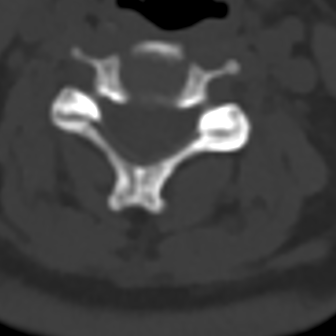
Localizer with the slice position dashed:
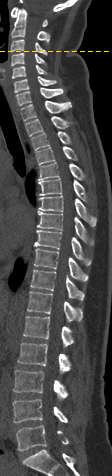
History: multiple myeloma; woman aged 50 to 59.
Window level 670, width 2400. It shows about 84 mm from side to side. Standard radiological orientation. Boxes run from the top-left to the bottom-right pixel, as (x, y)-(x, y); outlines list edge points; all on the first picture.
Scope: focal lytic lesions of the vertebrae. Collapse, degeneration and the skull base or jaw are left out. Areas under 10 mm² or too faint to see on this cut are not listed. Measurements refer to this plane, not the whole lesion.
First image: axial CT of the spine, zoomed in, 40 keV virtual monoenergetic image; low-dose, no contrast.
Levels in the slice: C3 and C4.
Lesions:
No lytic lesion is recorded on this cut.